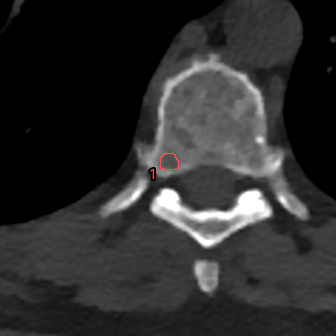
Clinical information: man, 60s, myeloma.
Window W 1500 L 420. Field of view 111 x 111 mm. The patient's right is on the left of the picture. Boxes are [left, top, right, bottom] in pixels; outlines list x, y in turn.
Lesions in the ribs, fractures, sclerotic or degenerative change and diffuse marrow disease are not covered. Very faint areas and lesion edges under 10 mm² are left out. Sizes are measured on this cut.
Transverse CT image centered on the spine, 40 keV virtual monoenergetic image; low-dose, no contrast.
Thoracic spine.
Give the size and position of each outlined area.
1. Focal lytic lesion, 6 x 5 mm, at [161, 154, 177, 168].